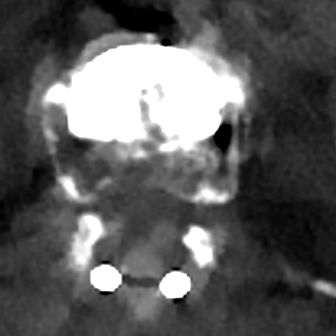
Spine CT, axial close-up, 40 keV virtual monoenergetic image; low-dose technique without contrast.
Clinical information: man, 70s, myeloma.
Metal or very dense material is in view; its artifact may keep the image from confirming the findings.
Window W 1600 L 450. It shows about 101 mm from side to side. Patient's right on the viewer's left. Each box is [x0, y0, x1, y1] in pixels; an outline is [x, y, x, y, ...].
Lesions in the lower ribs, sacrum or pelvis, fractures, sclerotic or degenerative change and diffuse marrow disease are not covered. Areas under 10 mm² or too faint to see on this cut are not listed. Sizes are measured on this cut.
Region: lumbar spine.
This is L1.
The vertebra's cross-section is at [43, 43, 247, 266].
Recorded lesions:
No lytic lesion was outlined on this cut.